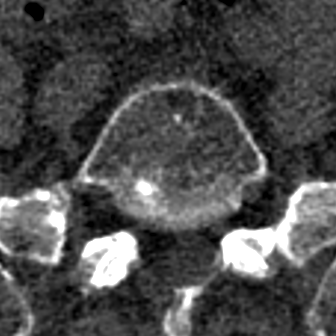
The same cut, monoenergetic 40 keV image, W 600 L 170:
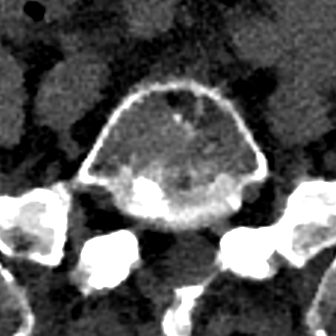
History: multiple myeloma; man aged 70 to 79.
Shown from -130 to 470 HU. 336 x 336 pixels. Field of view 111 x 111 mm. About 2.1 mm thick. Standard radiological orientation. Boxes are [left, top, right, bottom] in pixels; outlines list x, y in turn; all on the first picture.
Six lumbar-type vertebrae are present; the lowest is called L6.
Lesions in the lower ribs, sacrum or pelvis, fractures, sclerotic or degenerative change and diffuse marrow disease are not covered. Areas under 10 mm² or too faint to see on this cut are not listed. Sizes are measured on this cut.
Top picture: transverse CT image centered on the spine, conventional reconstruction; low-dose, no contrast.
Lumbar spine.
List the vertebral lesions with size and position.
Focal osteolytic lesion, 2.1 x 1.0 cm, outline [177, 91, 189, 91, 193, 94, 196, 98, 193, 112, 197, 117, 205, 112, 204, 100, 210, 100, 222, 116, 210, 125, 198, 125, 196, 117, 192, 122, 183, 119, 182, 112, 178, 108, 171, 107, 163, 99, 165, 94]; attenuation near -20 HU.
Focal osteolytic lesion, 0.6 x 0.4 cm, at [175, 177, 190, 189].